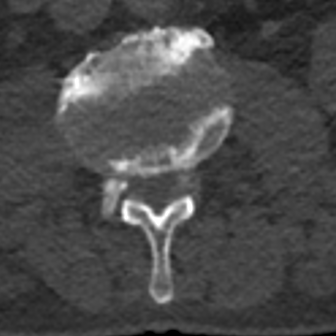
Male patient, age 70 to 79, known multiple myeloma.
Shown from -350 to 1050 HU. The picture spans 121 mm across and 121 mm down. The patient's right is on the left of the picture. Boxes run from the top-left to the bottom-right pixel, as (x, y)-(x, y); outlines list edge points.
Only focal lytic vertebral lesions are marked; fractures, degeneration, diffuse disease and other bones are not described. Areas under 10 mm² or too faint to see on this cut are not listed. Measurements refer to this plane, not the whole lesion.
Transverse CT image centered on the spine, standard (polyenergetic) image; low-dose technique without contrast.
Region: lumbar spine.
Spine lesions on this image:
No lytic lesion was outlined on this cut.